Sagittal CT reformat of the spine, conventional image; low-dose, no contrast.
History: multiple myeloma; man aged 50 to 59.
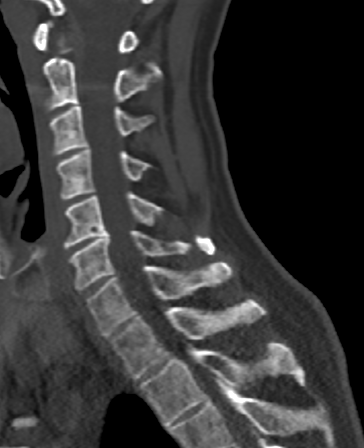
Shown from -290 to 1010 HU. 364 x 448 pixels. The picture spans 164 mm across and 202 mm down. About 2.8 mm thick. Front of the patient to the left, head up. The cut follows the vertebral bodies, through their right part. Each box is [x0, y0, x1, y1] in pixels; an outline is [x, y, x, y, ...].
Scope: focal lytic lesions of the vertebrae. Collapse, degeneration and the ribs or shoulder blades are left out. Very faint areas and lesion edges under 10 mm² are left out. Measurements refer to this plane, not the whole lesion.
Vertebrae in view: C1 to T3.
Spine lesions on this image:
9 by 5 mm osteolytic lesion, at [206, 356, 224, 369].